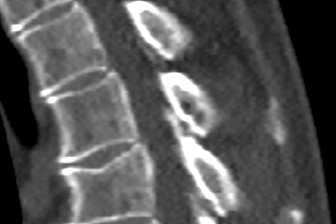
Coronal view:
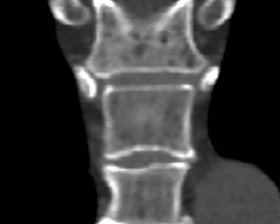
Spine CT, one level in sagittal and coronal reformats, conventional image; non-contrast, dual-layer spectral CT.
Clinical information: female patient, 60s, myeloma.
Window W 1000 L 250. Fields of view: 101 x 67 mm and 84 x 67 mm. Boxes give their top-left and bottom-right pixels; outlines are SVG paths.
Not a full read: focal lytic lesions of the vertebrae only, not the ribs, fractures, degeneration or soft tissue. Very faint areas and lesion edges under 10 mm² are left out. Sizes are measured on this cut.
Thoracic spine.
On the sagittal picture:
- Lytic lesion, 4 mm, at x1=50 y1=49 x2=64 y2=58.
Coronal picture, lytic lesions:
No lytic lesion is recorded on this cut.